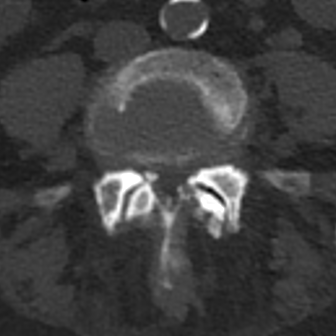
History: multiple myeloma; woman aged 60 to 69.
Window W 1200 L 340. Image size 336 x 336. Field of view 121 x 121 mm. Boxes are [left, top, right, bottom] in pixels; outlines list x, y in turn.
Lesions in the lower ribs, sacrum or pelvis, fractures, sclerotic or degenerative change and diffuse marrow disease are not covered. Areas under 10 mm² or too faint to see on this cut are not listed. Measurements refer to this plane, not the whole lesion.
Axial CT of the spine, zoomed in, 80 keV virtual monoenergetic image; low-dose, no contrast.
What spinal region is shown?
Region: lumbar spine.
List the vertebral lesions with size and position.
No lytic lesion is recorded on this cut.